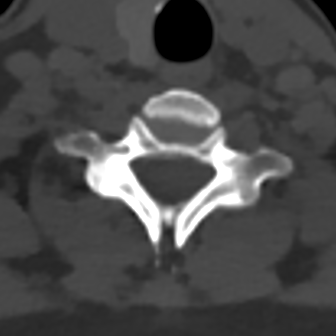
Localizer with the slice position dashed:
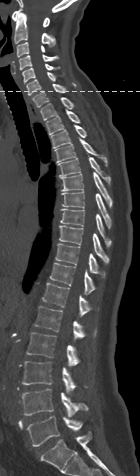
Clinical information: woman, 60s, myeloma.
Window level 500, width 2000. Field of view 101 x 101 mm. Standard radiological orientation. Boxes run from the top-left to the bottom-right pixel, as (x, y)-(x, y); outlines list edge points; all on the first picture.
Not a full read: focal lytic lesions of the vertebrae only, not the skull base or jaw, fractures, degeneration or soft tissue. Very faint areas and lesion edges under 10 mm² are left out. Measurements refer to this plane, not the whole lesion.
Top picture: transverse CT image centered on the spine, virtual monoenergetic reconstruction at 40 keV; low-dose technique without contrast.
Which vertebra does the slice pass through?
Levels in the slice: C6 and C7.
C7 lies at (55, 117)-(291, 245).
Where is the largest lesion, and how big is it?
No focal lytic lesion is marked on this image.